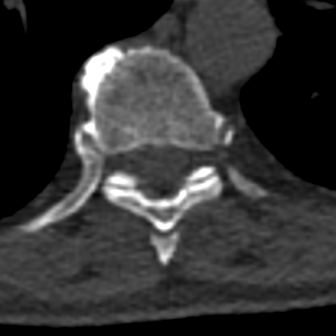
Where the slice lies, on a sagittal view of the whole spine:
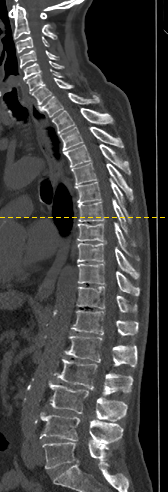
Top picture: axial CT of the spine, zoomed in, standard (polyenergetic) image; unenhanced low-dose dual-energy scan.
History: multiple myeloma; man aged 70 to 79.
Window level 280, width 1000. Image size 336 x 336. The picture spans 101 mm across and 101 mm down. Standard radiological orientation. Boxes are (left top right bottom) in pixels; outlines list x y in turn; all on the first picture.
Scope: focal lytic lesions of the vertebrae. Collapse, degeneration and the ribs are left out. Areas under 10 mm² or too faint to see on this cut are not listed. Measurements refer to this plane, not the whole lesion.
The slice cuts parts of T6, T7 and T8.
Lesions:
No lytic lesion was outlined on this cut.